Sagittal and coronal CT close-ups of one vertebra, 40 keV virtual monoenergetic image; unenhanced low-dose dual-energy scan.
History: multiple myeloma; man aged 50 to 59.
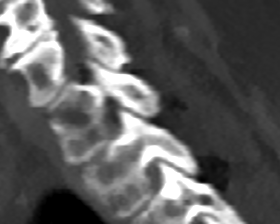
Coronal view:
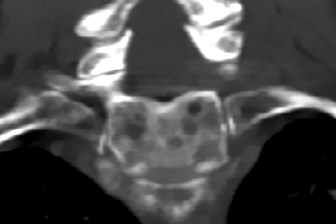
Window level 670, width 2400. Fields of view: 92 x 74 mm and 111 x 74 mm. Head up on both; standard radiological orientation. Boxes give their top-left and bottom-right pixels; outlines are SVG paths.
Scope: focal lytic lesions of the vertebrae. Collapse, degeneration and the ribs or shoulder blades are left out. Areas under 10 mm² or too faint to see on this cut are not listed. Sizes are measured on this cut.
The pictures show the cervical and thoracic spine.
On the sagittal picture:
Focal osteolytic lesion, 10 x 4 mm, at x1=31 y1=64 x2=49 y2=90.
Focal osteolytic lesion, 10 x 6 mm, at x1=61 y1=107 x2=89 y2=125.
Focal osteolytic lesion, 5 x 4 mm, at x1=87 y1=129 x2=102 y2=143.
Focal osteolytic lesion, 16 x 6 mm, seen as 2 separate areas, of which the first was measured, outline M125 151L138 152L135 160L127 166V170L116 172L107 181L101 180L97 173L99 168L107 162L117 163L119 156Z and x1=108 y1=191 x2=127 y2=210.
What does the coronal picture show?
- Focal osteolytic lesion, 8 x 6 mm, at x1=120 y1=119 x2=142 y2=139.
- Focal osteolytic lesion, 6 x 3 mm, at x1=166 y1=138 x2=182 y2=147.
- Focal osteolytic lesion, 9 x 6 mm, seen as 4 separate areas, of which the first was measured, x1=194 y1=142 x2=220 y2=161, x1=202 y1=115 x2=220 y2=130, x1=183 y1=120 x2=199 y2=134 and x1=186 y1=102 x2=201 y2=115.
- Focal osteolytic lesion, 11 x 5 mm, at x1=158 y1=187 x2=191 y2=201.
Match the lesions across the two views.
Sagittal x1=61 y1=107 x2=89 y2=125 matches coronal x1=120 y1=119 x2=142 y2=139; AP 9 mm, transverse 7 mm, craniocaudal 7 mm.